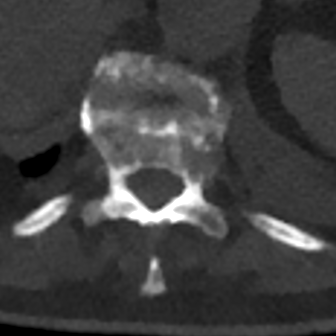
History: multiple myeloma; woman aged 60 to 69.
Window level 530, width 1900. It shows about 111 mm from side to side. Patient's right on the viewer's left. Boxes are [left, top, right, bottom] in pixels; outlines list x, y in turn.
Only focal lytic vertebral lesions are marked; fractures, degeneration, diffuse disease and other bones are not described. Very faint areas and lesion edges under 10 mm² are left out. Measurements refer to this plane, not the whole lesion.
Axial CT of the spine, zoomed in, monoenergetic 40 keV image; low-dose, no contrast.
Region: thoracic spine.
Lesions:
16 mm focal lytic lesion, at [180, 136, 222, 176].